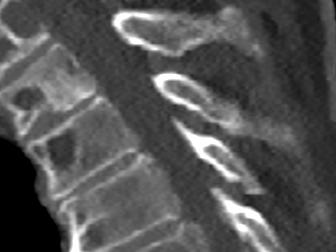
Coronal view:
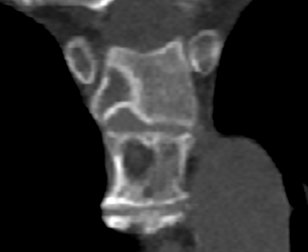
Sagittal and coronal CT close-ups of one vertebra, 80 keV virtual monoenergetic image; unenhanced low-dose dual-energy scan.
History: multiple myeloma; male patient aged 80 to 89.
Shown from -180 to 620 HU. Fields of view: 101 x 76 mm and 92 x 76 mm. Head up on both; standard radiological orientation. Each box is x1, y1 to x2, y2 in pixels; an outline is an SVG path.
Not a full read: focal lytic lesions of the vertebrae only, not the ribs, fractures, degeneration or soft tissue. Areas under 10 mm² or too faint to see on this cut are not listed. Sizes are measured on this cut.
Region: thoracic spine.
Centered on T5. Neighbors in view: T3, T4, T6 and T7.
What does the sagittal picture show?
| Finding | Size | Location |
|---|---|---|
| osteolytic lesion | partly visible | x1=0 y1=38 x2=13 y2=60 |
| osteolytic lesion | partly visible | x1=1 y1=0 x2=39 y2=37 |
| osteolytic lesion | 9 mm | x1=14 y1=88 x2=43 y2=109 |
| osteolytic lesion | 12 mm | x1=47 y1=131 x2=75 y2=169 |
| osteolytic lesion | 6 mm | x1=86 y1=225 x2=101 y2=245 |
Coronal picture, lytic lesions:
| Label | Size on this cut | Position |
|---|---|---|
| osteolytic lesion | 13 mm | x1=98 y1=70 x2=128 y2=111 |
| osteolytic lesion | 12 mm | x1=124 y1=140 x2=155 y2=179 |
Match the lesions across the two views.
The lesion at x1=47 y1=131 x2=75 y2=169 (sagittal) is the one at x1=124 y1=140 x2=155 y2=179 (coronal): 8 mm front to back, 9 mm side to side, 12 mm tall.